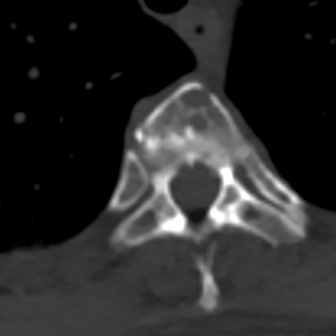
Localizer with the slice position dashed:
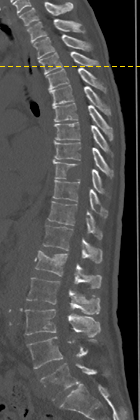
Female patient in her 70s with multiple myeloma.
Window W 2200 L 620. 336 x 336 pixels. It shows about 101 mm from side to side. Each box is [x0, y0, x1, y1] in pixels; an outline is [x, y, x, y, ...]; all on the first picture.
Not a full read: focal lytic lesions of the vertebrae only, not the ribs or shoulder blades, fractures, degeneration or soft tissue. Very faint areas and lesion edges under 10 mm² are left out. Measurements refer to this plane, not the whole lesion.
First image: transverse CT image centered on the spine, 40 keV virtual monoenergetic image; non-contrast, dual-layer spectral CT.
The slice cuts parts of T3 and T4.
Findings:
| Finding | Size | Location |
|---|---|---|
| lytic lesion | 15 mm | seen as 2 separate areas, of which the first was measured, outline [192, 90, 206, 92, 210, 102, 222, 117, 221, 124, 217, 124, 207, 114, 204, 105, 195, 108, 181, 101, 181, 97] and [190, 114, 206, 128] |